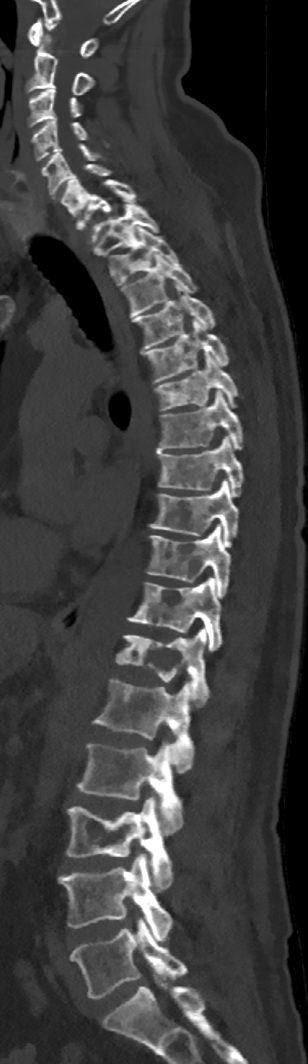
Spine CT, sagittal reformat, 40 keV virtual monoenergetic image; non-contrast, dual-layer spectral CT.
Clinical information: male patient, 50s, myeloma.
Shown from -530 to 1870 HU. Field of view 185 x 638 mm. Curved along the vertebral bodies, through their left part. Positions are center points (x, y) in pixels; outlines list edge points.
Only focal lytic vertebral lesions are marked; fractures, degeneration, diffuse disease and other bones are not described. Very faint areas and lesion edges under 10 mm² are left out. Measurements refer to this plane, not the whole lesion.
Vertebrae in view: C1 to L5.
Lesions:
| Finding | Size | Location |
|---|---|---|
| lytic lesion | 8 x 3 mm | center (51, 65) |
| lytic lesion | 6 x 5 mm | center (51, 168) |
| lytic lesion | 9 x 5 mm | in 3 parts (size of the first), center (110, 243), center (137, 254) and center (123, 250) |
| lytic lesion | 11 x 5 mm | center (121, 267) |
| lytic lesion | 7 x 4 mm | center (139, 297) |
| lytic lesion | 17 x 10 mm | center (163, 328) |
| lytic lesion | 5 x 3 mm | center (174, 312) |
| lytic lesion | 6 x 4 mm | center (187, 348) |
| lytic lesion | 6 x 3 mm | center (183, 435) |
| lytic lesion | 20 x 17 mm | center (176, 515) |
| lytic lesion | 22 x 12 mm | in 2 parts (size of the first), outline (186, 542) (190, 542) (194, 545) (193, 550) (188, 555) (188, 557) (191, 558) (194, 556) (199, 556) (201, 560) (201, 566) (197, 573) (191, 577) (188, 577) (187, 575) (189, 571) (189, 564) (187, 561) (180, 561) (179, 558) (181, 554) (177, 549) (178, 545) and center (167, 551) |
| lytic lesion | 13 x 11 mm | center (170, 598) |
| lytic lesion | 6 x 4 mm | center (166, 616) |
| lytic lesion | 5 x 3 mm | center (134, 654) |
| lytic lesion | 23 x 14 mm | center (162, 659) |
| lytic lesion | 16 x 10 mm | center (140, 700) |
| lytic lesion | 26 x 16 mm | center (107, 832) |
| lytic lesion | 20 x 10 mm | center (86, 896) |